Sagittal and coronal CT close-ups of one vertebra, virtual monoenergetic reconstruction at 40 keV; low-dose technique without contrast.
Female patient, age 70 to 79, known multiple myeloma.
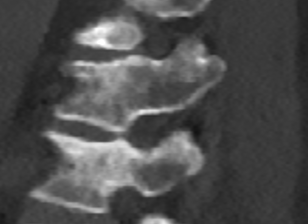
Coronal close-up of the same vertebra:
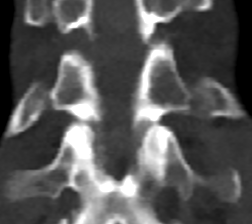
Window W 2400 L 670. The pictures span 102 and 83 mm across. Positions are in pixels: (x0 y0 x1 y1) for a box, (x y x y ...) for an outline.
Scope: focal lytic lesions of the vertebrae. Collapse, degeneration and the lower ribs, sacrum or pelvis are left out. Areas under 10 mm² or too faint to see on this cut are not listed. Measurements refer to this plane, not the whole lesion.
Region: thoracic and lumbar spine.
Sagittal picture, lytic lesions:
1.8 x 0.8 cm focal lytic lesion, at (148 78 198 105).
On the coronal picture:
1.1 x 0.8 cm focal lytic lesion, at (154 74 183 103). Focal lytic lesion, 1.0 x 0.4 cm, at (36 172 65 189).
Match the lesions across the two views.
The lesion at (148 78 198 105) (sagittal) is the one at (154 74 183 103) (coronal): 17 mm front to back, 10 mm side to side, 10 mm tall.